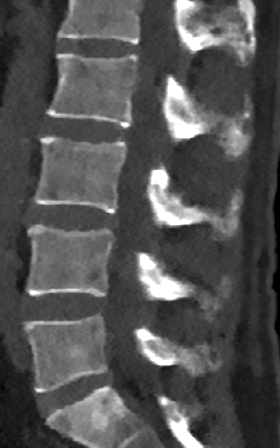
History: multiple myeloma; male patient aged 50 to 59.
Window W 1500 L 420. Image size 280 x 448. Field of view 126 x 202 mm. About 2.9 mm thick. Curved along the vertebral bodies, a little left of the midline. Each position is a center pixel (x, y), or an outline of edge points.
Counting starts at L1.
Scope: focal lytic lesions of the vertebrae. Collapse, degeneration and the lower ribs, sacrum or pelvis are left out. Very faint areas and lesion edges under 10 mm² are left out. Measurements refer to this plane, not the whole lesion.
Sagittal reconstruction of a spine CT, monoenergetic 40 keV image; unenhanced low-dose dual-energy scan.
Levels shown: L1 to L5.
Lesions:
- 5 x 3 mm focal lytic lesion, at center (93, 276).